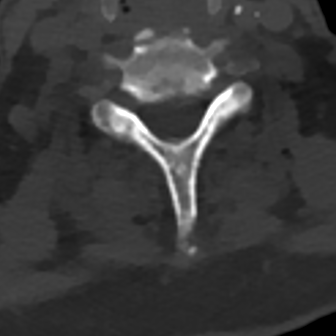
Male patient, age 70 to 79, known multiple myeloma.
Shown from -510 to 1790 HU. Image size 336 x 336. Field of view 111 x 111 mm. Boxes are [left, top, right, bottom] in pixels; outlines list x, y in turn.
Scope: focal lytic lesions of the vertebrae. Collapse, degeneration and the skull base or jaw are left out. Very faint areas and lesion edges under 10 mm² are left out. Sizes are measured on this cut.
Spine CT, axial close-up, monoenergetic 40 keV image; low-dose technique without contrast.
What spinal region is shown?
Cervical spine.
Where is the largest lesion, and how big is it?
No lytic lesion was outlined on this cut.